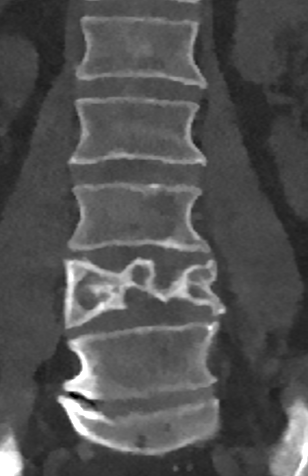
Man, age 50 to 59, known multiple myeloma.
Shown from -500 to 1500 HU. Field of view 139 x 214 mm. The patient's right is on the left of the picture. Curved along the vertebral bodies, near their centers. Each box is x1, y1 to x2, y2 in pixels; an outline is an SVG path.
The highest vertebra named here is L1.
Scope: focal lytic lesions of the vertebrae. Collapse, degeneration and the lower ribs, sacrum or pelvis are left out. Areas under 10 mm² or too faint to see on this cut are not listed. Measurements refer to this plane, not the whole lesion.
Spine CT, coronal reformat, monoenergetic 40 keV image; low-dose technique without contrast.
Levels shown: L1 to L5.
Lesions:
1.2 x 0.7 cm lytic lesion, at x1=157 y1=192 x2=175 y2=214. Lytic lesion, 1.7 x 1.0 cm, outline M88 273H94L97 277L89 278L80 291L92 294L97 301L92 308L85 309L76 297V290L78 283Z. Lytic lesion, 0.8 x 0.6 cm, at x1=132 y1=266 x2=148 y2=283. 0.6 x 0.3 cm lytic lesion, at x1=189 y1=287 x2=199 y2=296.
In all, four lytic lesions on this image. The largest measures 1.7 x 1.0 cm.